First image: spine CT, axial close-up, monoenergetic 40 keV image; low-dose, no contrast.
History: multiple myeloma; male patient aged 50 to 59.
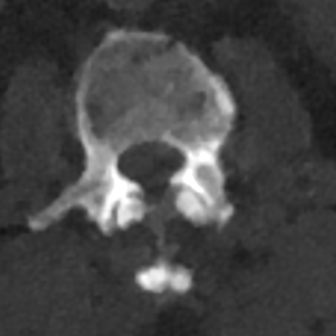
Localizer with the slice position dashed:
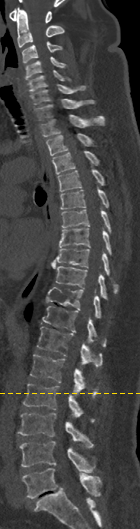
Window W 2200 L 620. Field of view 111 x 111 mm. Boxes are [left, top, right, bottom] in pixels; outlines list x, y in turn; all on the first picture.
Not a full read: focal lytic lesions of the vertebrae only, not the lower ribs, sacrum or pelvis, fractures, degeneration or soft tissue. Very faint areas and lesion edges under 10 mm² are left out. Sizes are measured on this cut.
Levels in the slice: L1 and L2.
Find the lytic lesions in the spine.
Focal osteolytic lesion, 6 x 5 mm, at [88, 103, 102, 120]. Focal osteolytic lesion, 6 x 4 mm, at [132, 53, 148, 64]. Focal osteolytic lesion, 5 x 3 mm, at [197, 92, 205, 107].
Summary: three focal osteolytic lesions.